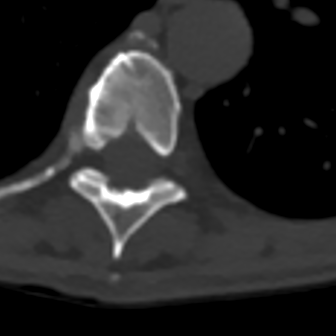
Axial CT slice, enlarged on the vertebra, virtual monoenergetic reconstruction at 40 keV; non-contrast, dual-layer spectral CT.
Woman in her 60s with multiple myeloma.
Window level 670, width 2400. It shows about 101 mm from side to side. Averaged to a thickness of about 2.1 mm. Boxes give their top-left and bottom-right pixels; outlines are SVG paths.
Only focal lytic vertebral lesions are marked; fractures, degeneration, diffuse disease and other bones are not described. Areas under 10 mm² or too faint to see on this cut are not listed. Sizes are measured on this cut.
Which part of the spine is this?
Region: thoracic spine.
The vertebra's cross-section is at x1=72 y1=50 x2=184 y2=255.
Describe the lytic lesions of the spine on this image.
No lytic lesion is recorded on this cut.